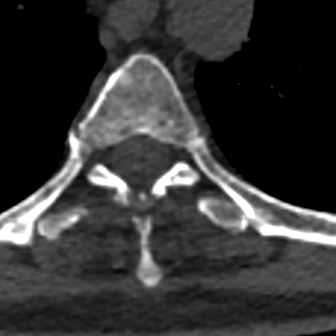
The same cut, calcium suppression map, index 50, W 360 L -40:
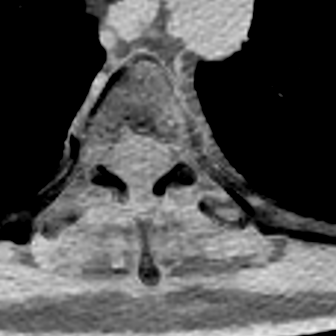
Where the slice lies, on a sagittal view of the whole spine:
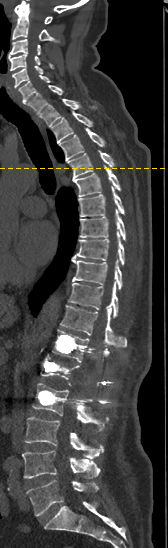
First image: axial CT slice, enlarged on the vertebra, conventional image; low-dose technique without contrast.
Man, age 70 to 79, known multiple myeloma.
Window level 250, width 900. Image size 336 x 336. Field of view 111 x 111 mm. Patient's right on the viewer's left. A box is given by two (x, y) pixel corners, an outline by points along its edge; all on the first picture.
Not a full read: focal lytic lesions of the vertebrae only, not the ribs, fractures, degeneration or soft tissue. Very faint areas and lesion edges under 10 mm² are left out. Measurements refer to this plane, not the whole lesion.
Levels in the slice: T4 and T5.
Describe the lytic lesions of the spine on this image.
No focal lytic lesion is marked on this image.